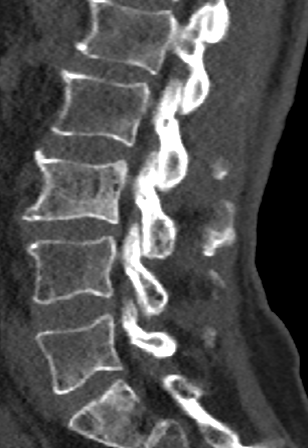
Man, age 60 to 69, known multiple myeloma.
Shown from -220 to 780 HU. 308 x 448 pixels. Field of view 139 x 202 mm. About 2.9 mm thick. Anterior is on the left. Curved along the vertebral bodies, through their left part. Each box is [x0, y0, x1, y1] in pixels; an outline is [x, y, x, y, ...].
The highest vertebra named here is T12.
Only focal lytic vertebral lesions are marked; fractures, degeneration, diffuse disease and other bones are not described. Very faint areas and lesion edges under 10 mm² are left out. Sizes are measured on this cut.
Sagittal reconstruction of a spine CT, conventional image; low-dose, no contrast.
The image shows T12 to L5.
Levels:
T12: [173, 0, 228, 41]
L1: [77, 0, 209, 113]
L2: [51, 70, 229, 188]
L3: [23, 151, 234, 257]
L4: [27, 225, 167, 316]
L5: [35, 305, 175, 393]
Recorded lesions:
6 x 4 mm focal lytic lesion, at [98, 20, 110, 30].
6 x 3 mm focal lytic lesion, at [40, 285, 47, 297].